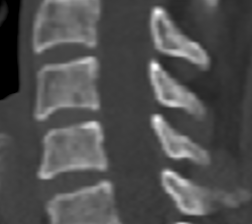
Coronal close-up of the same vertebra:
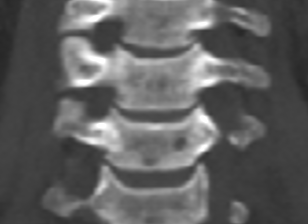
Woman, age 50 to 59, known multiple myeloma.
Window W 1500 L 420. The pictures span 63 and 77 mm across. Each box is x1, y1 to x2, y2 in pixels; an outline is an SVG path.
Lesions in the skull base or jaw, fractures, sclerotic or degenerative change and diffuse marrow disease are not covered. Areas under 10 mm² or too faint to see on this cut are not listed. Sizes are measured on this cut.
Spine CT, one level in sagittal and coronal reformats, conventional reconstruction; low-dose technique without contrast.
The pictures show the cervical spine.
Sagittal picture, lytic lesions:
No focal lytic lesion is marked on this image.
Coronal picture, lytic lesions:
No lytic lesion was outlined on this cut.